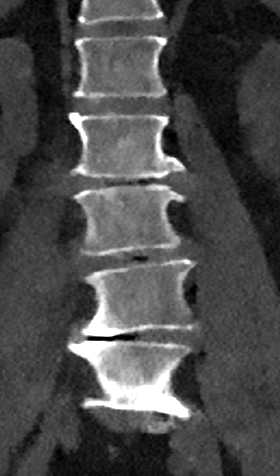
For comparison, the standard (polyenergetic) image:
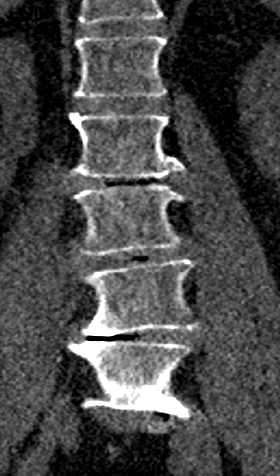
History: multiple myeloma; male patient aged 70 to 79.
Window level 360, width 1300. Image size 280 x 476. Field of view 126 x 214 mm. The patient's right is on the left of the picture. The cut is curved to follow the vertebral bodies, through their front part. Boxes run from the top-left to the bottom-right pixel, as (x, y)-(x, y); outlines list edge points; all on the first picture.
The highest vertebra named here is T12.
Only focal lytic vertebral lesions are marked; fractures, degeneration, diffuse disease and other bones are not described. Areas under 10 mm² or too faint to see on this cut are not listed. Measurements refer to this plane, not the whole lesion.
First image: coronal reconstruction of a spine CT, 40 keV virtual monoenergetic image; low-dose technique without contrast.
Levels shown: T12 to L5.
Levels:
T12: (79, 0)-(162, 23)
L1: (76, 37)-(165, 96)
L2: (70, 114)-(184, 177)
L3: (76, 185)-(182, 254)
L4: (83, 260)-(195, 335)
L5: (69, 342)-(188, 415)
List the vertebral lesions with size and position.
No focal lytic lesion is marked on this image.